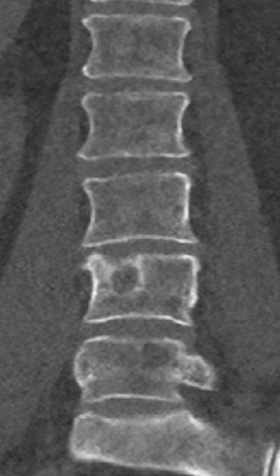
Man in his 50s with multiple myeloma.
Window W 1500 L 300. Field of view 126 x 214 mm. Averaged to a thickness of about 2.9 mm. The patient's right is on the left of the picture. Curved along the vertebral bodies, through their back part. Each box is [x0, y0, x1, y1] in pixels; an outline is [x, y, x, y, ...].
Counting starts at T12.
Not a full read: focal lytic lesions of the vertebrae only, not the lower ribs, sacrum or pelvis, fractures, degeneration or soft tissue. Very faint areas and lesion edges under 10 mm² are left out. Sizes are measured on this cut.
Coronal reconstruction of a spine CT, standard (polyenergetic) image; unenhanced low-dose dual-energy scan.
The image shows T12 to L5.
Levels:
T12: [91, 0, 191, 4]
L1: [82, 14, 191, 81]
L2: [77, 92, 189, 160]
L3: [82, 173, 197, 246]
L4: [83, 254, 200, 325]
L5: [73, 337, 215, 402]
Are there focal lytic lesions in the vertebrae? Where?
| Finding | Size | Location |
|---|---|---|
| osteolytic lesion | 13 x 11 mm | [143, 344, 168, 367] |